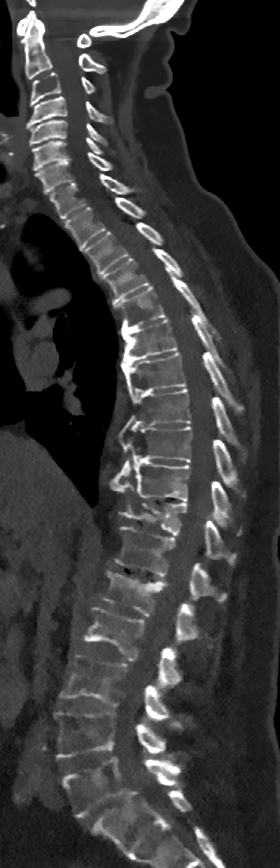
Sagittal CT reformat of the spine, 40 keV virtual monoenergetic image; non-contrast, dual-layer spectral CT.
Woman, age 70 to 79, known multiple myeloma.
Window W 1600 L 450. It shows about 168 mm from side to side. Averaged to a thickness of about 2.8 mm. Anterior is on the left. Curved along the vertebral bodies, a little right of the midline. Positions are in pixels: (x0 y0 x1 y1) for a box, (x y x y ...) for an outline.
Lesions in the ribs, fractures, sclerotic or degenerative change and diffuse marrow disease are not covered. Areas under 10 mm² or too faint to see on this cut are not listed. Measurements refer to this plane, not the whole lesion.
Levels shown: C1 to L5.
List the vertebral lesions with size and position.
[{"label": "focal lytic lesion", "size": "14 x 9 mm", "location": "(36 77 56 94)"},
{"label": "focal lytic lesion", "size": "18 x 13 mm", "location": "outline (132 302 135 302 135 304 143 310 151 311 152 314 146 320 139 320 136 323 131 324 125 313 126 310 124 307)"},
{"label": "focal lytic lesion", "size": "13 x 9 mm", "location": "(131 374 148 389)"},
{"label": "focal lytic lesion", "size": "18 x 13 mm", "location": "in 2 parts (size of the first), outline (137 428 140 428 138 429 139 432 144 435 144 439 147 444 146 452 144 454 139 454 140 448 134 446 134 440 132 436 128 437 125 442 123 440 126 430 135 433 138 429) and (137 398 160 423)"},
{"label": "focal lytic lesion", "size": "13 x 7 mm", "location": "(130 503 150 514)"},
{"label": "focal lytic lesion", "size": "14 x 5 mm", "location": "(147 503 169 511)"},
{"label": "focal lytic lesion", "size": "15 x 6 mm", "location": "(103 765 115 789)"}]